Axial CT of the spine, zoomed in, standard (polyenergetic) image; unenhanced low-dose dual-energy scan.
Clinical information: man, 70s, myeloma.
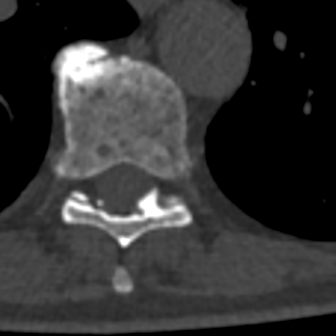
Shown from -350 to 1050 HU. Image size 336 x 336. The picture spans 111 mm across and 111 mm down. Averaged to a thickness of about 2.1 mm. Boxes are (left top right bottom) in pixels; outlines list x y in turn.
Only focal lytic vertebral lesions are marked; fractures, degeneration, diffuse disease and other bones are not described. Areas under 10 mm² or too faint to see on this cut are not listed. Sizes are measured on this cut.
The slice lies in the thoracic spine.
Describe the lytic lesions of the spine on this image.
- 5 x 3 mm focal osteolytic lesion, at (90 88 102 100).
- 5 x 4 mm focal osteolytic lesion, at (98 144 111 155).